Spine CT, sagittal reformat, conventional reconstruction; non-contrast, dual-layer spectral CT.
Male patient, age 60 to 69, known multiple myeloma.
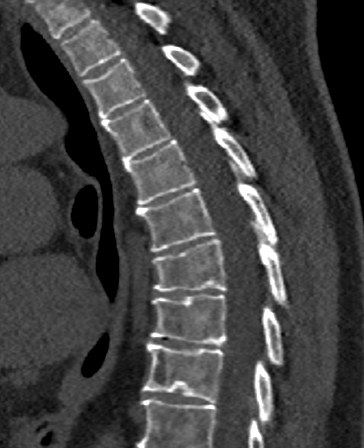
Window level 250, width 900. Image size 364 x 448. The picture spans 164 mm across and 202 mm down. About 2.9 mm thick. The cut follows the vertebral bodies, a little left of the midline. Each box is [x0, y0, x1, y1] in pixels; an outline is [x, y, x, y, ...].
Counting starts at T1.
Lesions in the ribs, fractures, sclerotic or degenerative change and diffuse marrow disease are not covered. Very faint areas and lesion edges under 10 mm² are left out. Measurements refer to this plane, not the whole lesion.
Vertebrae in view: T1 to T10.
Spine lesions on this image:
Focal lytic lesion, 0.7 x 0.5 cm, at [142, 117, 154, 131]. 1.4 x 0.5 cm focal lytic lesion, at [155, 353, 165, 384].
In all, two focal lytic lesions on this image. Largest: 1.4 x 0.5 cm.